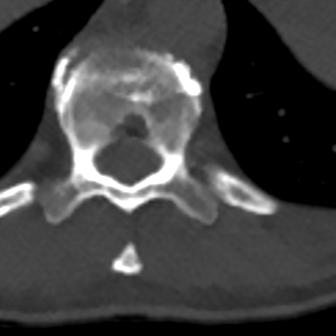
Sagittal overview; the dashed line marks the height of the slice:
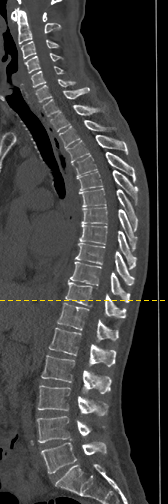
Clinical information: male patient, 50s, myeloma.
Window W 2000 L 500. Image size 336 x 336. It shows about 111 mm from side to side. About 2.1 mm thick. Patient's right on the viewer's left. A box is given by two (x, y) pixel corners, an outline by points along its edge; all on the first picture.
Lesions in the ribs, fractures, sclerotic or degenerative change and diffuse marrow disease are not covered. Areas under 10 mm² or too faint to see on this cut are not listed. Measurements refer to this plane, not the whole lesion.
Top picture: axial CT slice, enlarged on the vertebra, 40 keV virtual monoenergetic image; non-contrast, dual-layer spectral CT.
Levels in the slice: T10 and T11.
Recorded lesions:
[{"label": "lytic lesion", "size": "11 by 7 mm", "location": "outline (130, 115) (144, 120) (146, 136) (141, 138) (128, 136) (115, 131)"}]